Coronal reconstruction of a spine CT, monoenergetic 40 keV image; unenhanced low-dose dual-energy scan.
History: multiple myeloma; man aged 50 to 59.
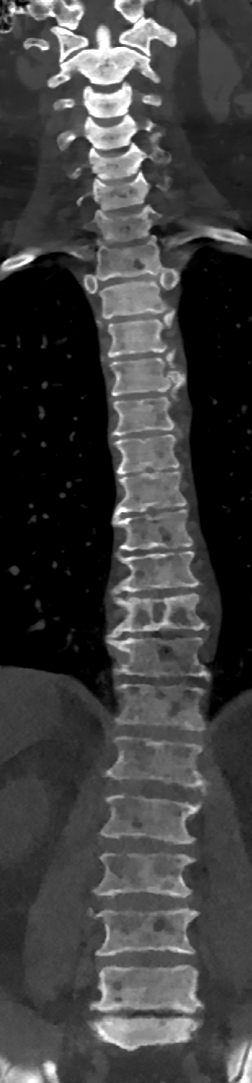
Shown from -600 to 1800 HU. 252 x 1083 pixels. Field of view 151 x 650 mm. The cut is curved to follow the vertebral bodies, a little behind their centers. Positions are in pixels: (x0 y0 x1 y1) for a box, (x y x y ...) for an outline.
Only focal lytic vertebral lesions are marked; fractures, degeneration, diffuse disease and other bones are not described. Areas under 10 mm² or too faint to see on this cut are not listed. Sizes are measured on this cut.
Levels shown: C1 to L5.
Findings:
- 11 mm focal lytic lesion, at (100 250 108 268).
- 7 mm focal lytic lesion, at (134 259 144 269).
- 6 mm focal lytic lesion, at (116 367 124 372).
- 8 mm focal lytic lesion, at (155 413 164 424).
- 9 mm focal lytic lesion, at (131 518 144 522).
- 11 mm focal lytic lesion, at (158 527 170 541).
- 8 mm focal lytic lesion, at (136 570 144 581).
- 13 mm focal lytic lesion, in 3 parts (size of the first), (170 607 190 624), (153 602 164 621) and (136 609 149 624).
- 13 mm focal lytic lesion, at (157 645 177 661).
- 7 mm focal lytic lesion, at (181 663 190 673).
- 6 mm focal lytic lesion, at (130 687 138 693).
- 6 mm focal lytic lesion, at (155 690 165 698).
- 10 mm focal lytic lesion, at (168 701 180 716).
- 5 mm focal lytic lesion, at (184 690 191 696).
- 8 mm focal lytic lesion, at (132 817 141 828).
- 5 mm focal lytic lesion, at (173 811 180 815).
- 15 mm focal lytic lesion, at (107 855 129 877).
- 14 mm focal lytic lesion, at (153 917 174 933).
- 7 mm focal lytic lesion, at (111 981 121 990).